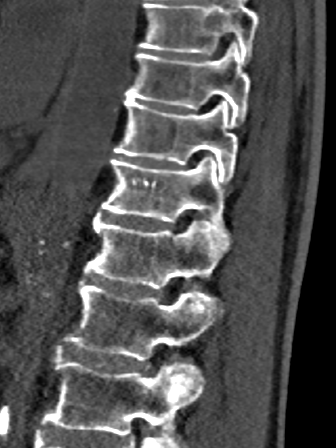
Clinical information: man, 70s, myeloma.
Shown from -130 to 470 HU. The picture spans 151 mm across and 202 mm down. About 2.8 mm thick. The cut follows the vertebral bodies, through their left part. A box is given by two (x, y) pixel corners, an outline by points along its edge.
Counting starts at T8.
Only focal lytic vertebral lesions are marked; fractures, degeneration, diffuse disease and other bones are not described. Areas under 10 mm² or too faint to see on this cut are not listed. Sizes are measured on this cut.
Sagittal reconstruction of a spine CT, standard (polyenergetic) image; non-contrast, dual-layer spectral CT.
Levels shown: T8 to L3.
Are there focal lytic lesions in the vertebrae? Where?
6 by 5 mm lytic lesion, at (208, 16)-(218, 26). Lytic lesion, 11 by 7 mm, at (191, 185)-(214, 201). Lytic lesion, 9 by 5 mm, at (179, 254)-(197, 265). 10 by 6 mm lytic lesion, at (143, 317)-(163, 333).
In all, four lytic lesions on this image.